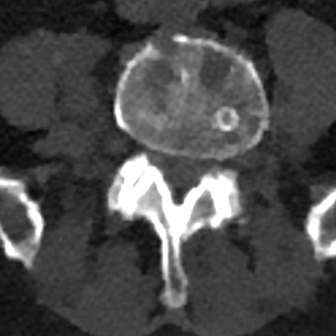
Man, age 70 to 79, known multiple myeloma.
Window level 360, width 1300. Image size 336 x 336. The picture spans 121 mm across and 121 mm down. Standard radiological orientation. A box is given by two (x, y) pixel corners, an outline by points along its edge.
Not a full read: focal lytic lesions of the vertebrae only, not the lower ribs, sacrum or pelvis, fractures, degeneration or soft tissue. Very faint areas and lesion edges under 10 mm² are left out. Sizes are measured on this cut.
Axial CT of the spine, zoomed in, 40 keV virtual monoenergetic image; non-contrast, dual-layer spectral CT.
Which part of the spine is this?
Lumbar spine.
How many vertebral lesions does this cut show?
Three osteolytic lesions.
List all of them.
20 mm osteolytic lesion, outline (155, 60) (166, 61) (176, 77) (165, 85) (166, 92) (159, 95) (164, 99) (164, 110) (157, 114) (155, 113) (157, 97) (152, 94) (150, 88) (144, 86) (146, 71).
7 mm osteolytic lesion, at (160, 39)-(178, 54).
16 mm osteolytic lesion, in 4 parts (size of the first), (199, 50)-(229, 92), (171, 128)-(193, 149), (212, 131)-(238, 146) and (248, 117)-(259, 134).